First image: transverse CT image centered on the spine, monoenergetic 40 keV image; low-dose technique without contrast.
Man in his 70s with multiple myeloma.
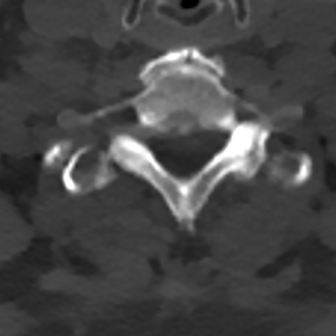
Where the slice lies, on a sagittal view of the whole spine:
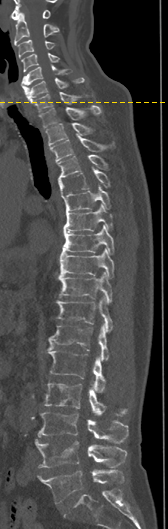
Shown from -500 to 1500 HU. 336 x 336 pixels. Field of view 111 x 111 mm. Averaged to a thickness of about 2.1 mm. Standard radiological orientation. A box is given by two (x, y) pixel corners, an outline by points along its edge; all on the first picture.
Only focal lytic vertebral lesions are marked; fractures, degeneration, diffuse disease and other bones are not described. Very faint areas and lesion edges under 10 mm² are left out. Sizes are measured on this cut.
The slice cuts parts of C7 and T1.
The vertebra's cross-section is at (100, 50)-(298, 225).
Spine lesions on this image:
Focal osteolytic lesion, 10 x 4 mm, at (167, 110)-(198, 123).
Total: one focal osteolytic lesion.